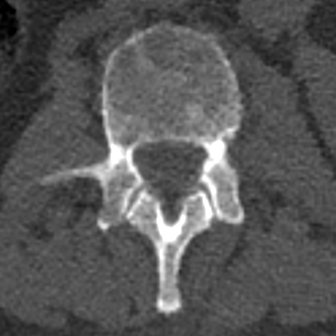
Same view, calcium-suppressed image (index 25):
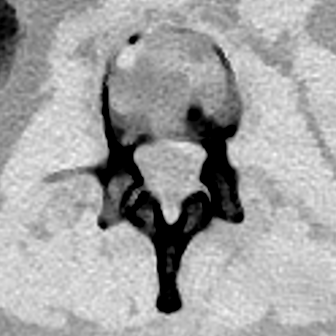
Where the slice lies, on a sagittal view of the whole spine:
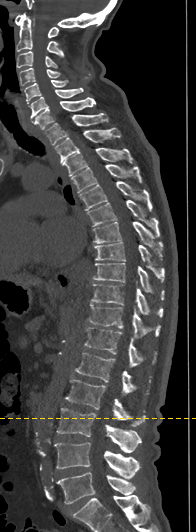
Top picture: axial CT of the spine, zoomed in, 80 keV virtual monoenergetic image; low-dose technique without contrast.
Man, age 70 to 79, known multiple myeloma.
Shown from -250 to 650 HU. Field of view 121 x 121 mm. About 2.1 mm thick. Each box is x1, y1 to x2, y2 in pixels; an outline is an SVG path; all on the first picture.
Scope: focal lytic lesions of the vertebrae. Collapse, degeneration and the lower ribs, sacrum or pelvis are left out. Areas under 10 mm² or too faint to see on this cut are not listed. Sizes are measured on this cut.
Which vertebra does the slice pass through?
Levels in the slice: L2 and L3.
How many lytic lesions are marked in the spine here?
One focal osteolytic lesion.
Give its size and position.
- Focal osteolytic lesion, 8 by 6 mm, at x1=119 y1=47 x2=134 y2=68.